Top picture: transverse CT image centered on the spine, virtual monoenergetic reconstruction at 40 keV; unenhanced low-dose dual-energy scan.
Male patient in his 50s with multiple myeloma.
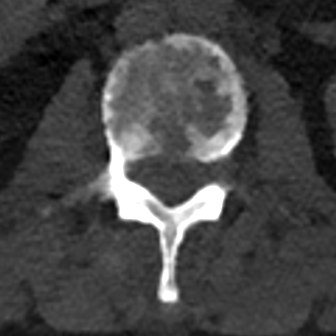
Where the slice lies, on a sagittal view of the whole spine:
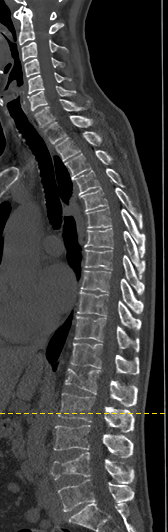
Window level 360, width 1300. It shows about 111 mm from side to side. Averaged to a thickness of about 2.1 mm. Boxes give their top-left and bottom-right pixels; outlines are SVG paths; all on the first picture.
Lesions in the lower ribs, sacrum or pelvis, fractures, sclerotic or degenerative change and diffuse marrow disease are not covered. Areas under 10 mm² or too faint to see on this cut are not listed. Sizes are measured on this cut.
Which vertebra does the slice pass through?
Level: L2.
Vertebra: x1=90 y1=34 x2=246 y2=301.
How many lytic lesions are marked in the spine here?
Two lytic lesions.
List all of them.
Lytic lesion, 26 by 13 mm, outline M166 86L173 91V115L181 118L189 143L187 152L182 155L181 160L175 159L172 163L166 160V156L160 152V133L158 131L149 133L146 129L152 118L160 115V94L165 91Z.
Lytic lesion, 19 by 11 mm, at x1=194 y1=79 x2=229 y2=136.